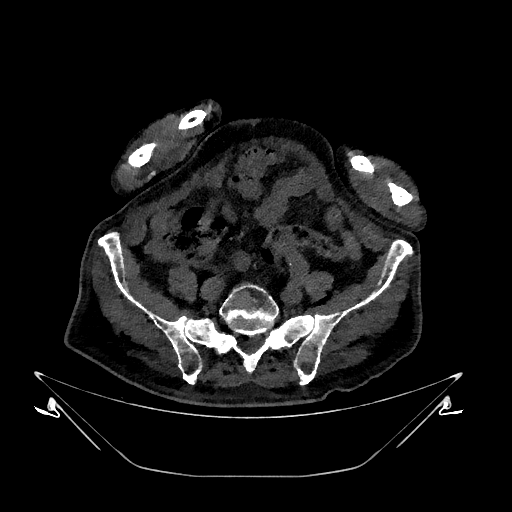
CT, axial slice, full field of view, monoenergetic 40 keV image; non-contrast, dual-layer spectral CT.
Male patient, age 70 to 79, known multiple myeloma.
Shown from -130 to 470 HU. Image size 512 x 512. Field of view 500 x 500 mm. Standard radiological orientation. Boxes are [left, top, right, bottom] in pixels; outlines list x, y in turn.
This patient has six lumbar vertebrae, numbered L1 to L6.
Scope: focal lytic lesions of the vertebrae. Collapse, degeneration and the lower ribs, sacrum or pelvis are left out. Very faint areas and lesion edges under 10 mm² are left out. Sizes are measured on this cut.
Lumbar spine.
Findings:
| Finding | Size | Location |
|---|---|---|
| focal osteolytic lesion | 19 x 8 mm | [245, 288, 262, 297] |